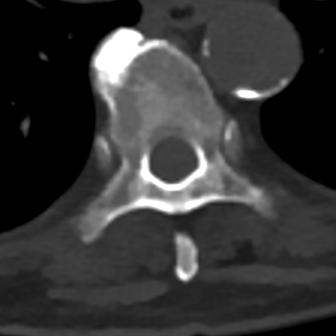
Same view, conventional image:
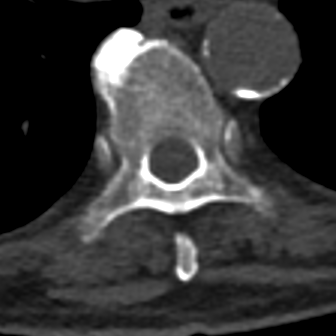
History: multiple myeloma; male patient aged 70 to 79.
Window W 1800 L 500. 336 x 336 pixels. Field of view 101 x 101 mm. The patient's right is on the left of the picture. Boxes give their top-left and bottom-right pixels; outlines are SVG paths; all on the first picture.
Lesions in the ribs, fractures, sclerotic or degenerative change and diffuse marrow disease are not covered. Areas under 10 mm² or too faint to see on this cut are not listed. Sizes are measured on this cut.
Top picture: axial CT slice, enlarged on the vertebra, virtual monoenergetic reconstruction at 40 keV; non-contrast, dual-layer spectral CT.
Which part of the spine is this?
Region: thoracic spine.
The vertebra's cross-section is at x1=78 y1=28 x2=272 y2=239.
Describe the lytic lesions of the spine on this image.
No lytic lesion is recorded on this cut.